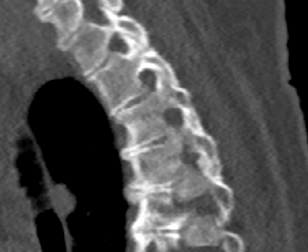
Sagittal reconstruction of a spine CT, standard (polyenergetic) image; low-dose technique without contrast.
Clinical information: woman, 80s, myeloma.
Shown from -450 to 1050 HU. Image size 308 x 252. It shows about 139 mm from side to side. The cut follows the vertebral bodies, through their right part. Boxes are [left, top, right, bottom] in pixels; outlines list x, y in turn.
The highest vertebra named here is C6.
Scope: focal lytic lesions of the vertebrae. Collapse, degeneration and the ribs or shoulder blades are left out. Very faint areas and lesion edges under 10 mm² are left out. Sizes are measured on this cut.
The image shows C6 to T6.
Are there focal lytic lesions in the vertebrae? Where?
No focal lytic lesion is marked on this image.